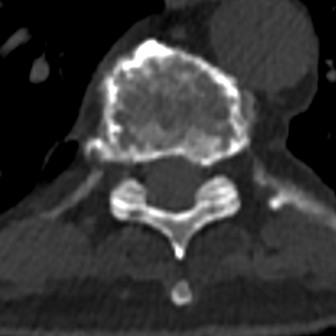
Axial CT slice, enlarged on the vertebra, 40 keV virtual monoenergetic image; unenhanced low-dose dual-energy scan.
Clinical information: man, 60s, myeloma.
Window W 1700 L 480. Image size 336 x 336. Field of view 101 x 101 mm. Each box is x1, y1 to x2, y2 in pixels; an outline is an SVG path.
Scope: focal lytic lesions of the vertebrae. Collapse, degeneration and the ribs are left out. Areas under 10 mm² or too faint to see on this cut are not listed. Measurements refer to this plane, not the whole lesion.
Thoracic spine.
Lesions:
19 by 13 mm focal osteolytic lesion, seen as 2 separate areas, of which the first was measured, outline M176 63L181 69L177 80V98L180 102H186L189 98L192 101L195 99V83L199 89L204 85L203 74L210 78L217 90L212 106L206 111L202 108L201 102H197L194 108V123L191 125L187 120L182 123L180 117L177 120L175 118Z and x1=156 y1=93 x2=171 y2=128.
Summary: one focal osteolytic lesion.